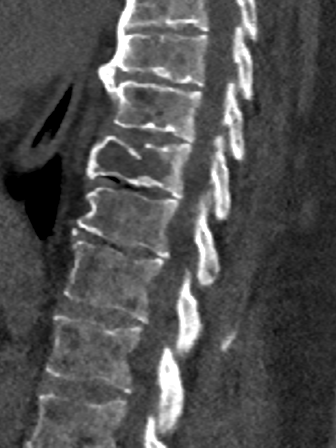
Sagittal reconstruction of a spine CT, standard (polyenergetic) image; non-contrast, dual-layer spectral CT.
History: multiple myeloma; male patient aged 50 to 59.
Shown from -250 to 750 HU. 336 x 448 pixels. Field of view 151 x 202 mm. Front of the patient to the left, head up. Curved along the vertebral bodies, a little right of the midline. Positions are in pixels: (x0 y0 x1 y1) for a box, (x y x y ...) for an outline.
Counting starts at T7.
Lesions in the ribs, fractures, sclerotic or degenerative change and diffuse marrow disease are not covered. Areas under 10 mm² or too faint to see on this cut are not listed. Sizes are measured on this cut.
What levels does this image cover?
The image shows T7 to L2.
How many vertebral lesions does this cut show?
Nine focal lytic lesions.
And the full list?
10 x 6 mm focal lytic lesion, at (135 89 153 104).
6 x 3 mm focal lytic lesion, at (140 114 150 124).
33 x 16 mm focal lytic lesion, outline (110 141 121 145 133 158 141 157 134 145 156 152 158 158 169 166 167 173 162 179 157 180 146 174 126 177 117 171 106 171 97 159 101 149).
13 x 8 mm focal lytic lesion, at (79 254 99 281).
7 x 2 mm focal lytic lesion, at (114 267 128 272).
5 x 4 mm focal lytic lesion, at (62 359 73 367).
6 x 5 mm focal lytic lesion, at (68 337 80 349).
10 x 8 mm focal lytic lesion, at (46 403 67 420).
8 x 3 mm focal lytic lesion, at (79 438 95 444).